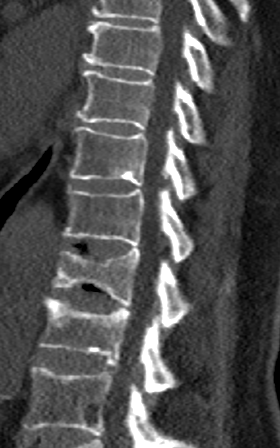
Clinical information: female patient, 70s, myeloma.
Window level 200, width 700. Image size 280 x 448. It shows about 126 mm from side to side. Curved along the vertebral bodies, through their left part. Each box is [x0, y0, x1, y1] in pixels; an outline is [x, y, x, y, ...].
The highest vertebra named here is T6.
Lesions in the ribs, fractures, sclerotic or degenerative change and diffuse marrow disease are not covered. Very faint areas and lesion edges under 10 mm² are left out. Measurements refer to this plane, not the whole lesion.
Sagittal CT reformat of the spine, virtual monoenergetic reconstruction at 80 keV; non-contrast, dual-layer spectral CT.
Levels shown: T6 to L2.
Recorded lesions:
| Finding | Size | Location |
|---|---|---|
| osteolytic lesion | 9 x 6 mm | [90, 102, 108, 115] |
| osteolytic lesion | 6 x 5 mm | [82, 137, 93, 148] |
| osteolytic lesion | 13 x 8 mm | [49, 326, 77, 344] |
| osteolytic lesion | 10 x 6 mm | [84, 405, 98, 425] |